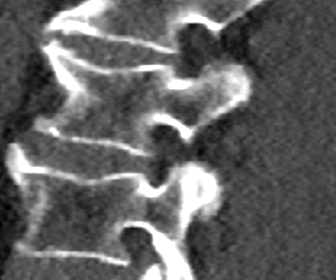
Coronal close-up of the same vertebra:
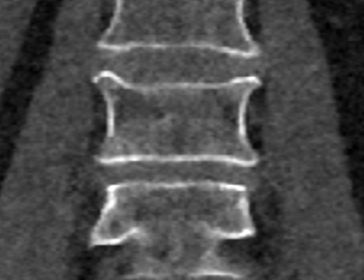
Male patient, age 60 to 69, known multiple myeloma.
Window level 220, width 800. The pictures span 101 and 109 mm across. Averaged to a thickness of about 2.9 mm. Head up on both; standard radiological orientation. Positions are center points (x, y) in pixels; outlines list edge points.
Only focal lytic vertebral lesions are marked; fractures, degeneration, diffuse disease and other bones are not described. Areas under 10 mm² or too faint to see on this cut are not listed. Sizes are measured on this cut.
Two enlarged CT reformats of a vertebra, sagittal then coronal, conventional image; unenhanced low-dose dual-energy scan.
Region: lumbar spine.
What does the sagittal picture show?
9 x 7 mm osteolytic lesion, at center (125, 102).
10 x 6 mm osteolytic lesion, at center (92, 204).
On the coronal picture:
- 14 x 6 mm osteolytic lesion, outline (128, 101) (138, 101) (158, 109) (139, 114) (123, 112) (121, 114) (128, 119) (116, 123) (114, 118) (119, 114) (117, 108).
- 9 x 5 mm osteolytic lesion, at center (226, 114).
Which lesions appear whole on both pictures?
The lesion at center (125, 102) (sagittal) is the one at center (226, 114) (coronal): 7 mm front to back, 6 mm side to side, 8 mm tall.